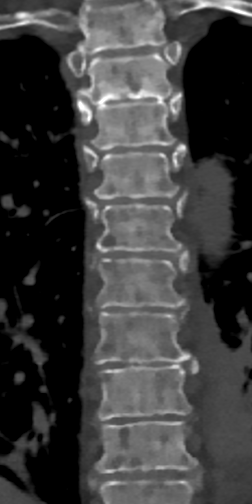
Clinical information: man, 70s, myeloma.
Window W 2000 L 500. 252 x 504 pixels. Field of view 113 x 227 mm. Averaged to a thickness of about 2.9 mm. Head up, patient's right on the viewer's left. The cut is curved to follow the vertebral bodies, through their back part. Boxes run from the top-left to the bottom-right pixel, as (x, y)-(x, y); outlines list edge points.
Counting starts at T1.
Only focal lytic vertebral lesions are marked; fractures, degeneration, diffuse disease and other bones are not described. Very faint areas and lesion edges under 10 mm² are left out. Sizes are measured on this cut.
Spine CT, coronal reformat, monoenergetic 40 keV image; low-dose, no contrast.
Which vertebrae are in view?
Vertebrae in view: T1 to T10.
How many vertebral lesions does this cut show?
Six focal lytic lesions.
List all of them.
9 x 6 mm focal lytic lesion, at (125, 73)-(139, 91).
7 x 6 mm focal lytic lesion, at (101, 234)-(115, 246).
7 x 4 mm focal lytic lesion, at (101, 344)-(115, 352).
7 x 4 mm focal lytic lesion, at (112, 456)-(124, 467).
9 x 5 mm focal lytic lesion, at (118, 428)-(129, 448).
5 x 4 mm focal lytic lesion, at (131, 458)-(141, 466).